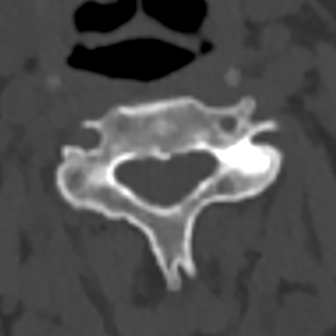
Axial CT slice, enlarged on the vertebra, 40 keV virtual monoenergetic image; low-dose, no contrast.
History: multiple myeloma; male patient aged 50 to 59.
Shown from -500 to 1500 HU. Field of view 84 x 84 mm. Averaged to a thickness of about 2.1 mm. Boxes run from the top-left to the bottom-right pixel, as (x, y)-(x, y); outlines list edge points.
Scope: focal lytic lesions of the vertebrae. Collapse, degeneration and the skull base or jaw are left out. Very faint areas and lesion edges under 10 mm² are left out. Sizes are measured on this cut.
Cervical spine.
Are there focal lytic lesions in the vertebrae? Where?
No lytic lesion was outlined on this cut.